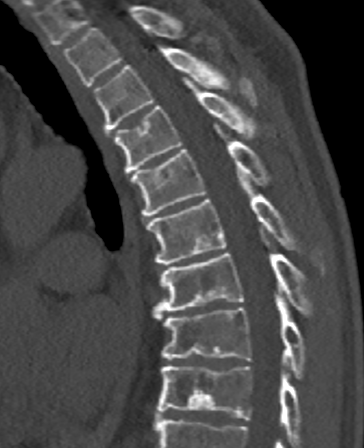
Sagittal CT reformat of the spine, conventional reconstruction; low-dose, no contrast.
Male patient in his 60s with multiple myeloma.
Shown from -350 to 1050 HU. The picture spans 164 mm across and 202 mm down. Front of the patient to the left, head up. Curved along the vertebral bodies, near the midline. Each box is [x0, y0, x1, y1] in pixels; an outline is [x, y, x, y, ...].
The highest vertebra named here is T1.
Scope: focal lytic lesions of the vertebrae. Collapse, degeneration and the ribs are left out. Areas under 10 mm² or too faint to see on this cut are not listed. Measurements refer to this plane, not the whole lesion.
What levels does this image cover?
Vertebrae in view: T1 to T10.
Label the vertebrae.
T1: [35, 0, 86, 43]; T2: [64, 6, 182, 85]; T3: [94, 46, 253, 130]; T4: [116, 79, 255, 172]; T5: [131, 129, 267, 215]; T6: [146, 182, 291, 263]; T7: [155, 253, 308, 313]; T8: [155, 296, 303, 376]; T9: [157, 367, 299, 446]; T10: [155, 416, 283, 447]
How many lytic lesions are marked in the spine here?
Six lytic lesions.
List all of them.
Lytic lesion, 0.9 x 0.5 cm, at [64, 9, 82, 19].
Lytic lesion, 0.4 x 0.3 cm, at [161, 222, 167, 231].
Lytic lesion, 0.7 x 0.5 cm, at [200, 275, 211, 289].
Lytic lesion, 1.2 x 0.8 cm, at [181, 324, 199, 349]; attenuation near 40 HU.
Lytic lesion, 0.6 x 0.4 cm, at [235, 313, 243, 325].
Lytic lesion, 1.2 x 0.6 cm, at [176, 375, 190, 401]; attenuation near 20 HU.